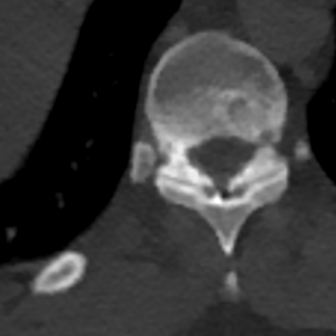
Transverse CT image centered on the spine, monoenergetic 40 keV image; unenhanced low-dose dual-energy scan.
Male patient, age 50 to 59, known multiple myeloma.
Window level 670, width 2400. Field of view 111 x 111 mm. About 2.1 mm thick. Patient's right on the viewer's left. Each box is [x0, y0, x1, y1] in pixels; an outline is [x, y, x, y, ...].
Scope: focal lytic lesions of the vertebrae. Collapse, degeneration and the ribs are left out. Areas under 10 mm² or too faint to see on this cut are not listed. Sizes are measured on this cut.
The slice lies in the thoracic spine.
Levels in the slice: T10 and T11.
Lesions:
No lytic lesion was outlined on this cut.